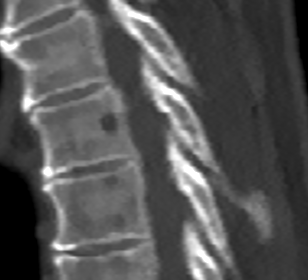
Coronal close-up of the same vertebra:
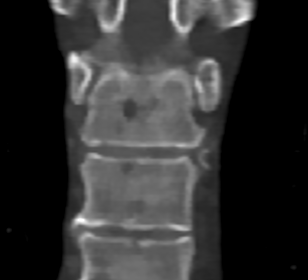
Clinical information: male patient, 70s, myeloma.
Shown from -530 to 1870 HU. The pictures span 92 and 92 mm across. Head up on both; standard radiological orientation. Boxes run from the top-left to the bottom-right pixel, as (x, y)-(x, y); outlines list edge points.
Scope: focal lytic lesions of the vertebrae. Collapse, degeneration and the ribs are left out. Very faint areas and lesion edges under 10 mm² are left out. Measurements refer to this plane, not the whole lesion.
Two enlarged CT reformats of a vertebra, sagittal then coronal, 40 keV virtual monoenergetic image; low-dose, no contrast.
Thoracic spine.
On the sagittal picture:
Lytic lesion, 7 x 5 mm, at (100, 112)-(117, 134).
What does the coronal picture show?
7 x 5 mm lytic lesion, at (120, 99)-(136, 121).
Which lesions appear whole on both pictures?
Sagittal (100, 112)-(117, 134) matches coronal (120, 99)-(136, 121); AP 5 mm, transverse 5 mm, craniocaudal 7 mm.